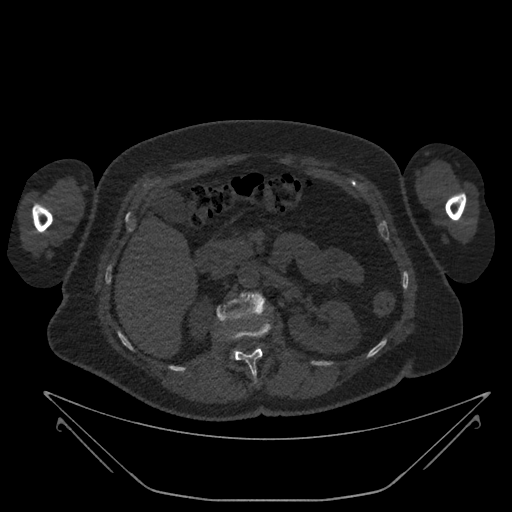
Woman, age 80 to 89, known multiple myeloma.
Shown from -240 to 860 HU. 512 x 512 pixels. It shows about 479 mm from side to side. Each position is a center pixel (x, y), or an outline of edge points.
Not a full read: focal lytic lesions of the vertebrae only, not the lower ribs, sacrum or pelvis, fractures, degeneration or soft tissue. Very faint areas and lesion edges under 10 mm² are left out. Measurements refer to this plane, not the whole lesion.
Axial CT slice of the trunk, standard (polyenergetic) image; low-dose technique without contrast.
Lumbar spine.
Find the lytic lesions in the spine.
No lytic lesion was outlined on this cut.